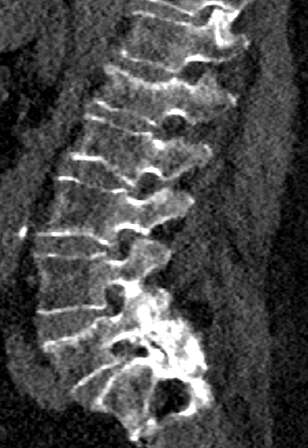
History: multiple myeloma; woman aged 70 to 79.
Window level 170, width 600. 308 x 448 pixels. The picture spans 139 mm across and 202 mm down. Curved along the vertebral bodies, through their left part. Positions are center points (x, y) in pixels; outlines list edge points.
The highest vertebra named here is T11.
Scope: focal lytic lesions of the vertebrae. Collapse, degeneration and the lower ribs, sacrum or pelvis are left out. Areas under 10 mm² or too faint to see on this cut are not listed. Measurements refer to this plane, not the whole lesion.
Sagittal reconstruction of a spine CT, conventional reconstruction; non-contrast, dual-layer spectral CT.
The image shows T11 to L5.
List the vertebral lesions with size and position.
0.7 x 0.5 cm lytic lesion, at center (51, 303).